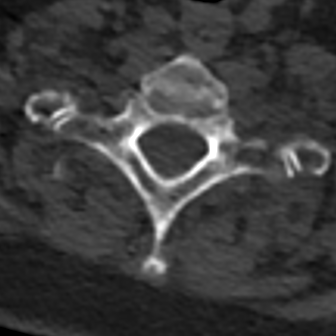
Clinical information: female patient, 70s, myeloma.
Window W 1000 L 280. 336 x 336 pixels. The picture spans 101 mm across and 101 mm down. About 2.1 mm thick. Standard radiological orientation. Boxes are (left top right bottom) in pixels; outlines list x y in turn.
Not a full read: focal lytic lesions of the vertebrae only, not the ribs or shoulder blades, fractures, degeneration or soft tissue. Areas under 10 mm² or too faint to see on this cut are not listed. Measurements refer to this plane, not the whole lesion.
Spine CT, axial close-up, conventional image; low-dose technique without contrast.
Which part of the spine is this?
Cervical and thoracic spine.
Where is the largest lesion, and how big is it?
No focal lytic lesion is marked on this image.